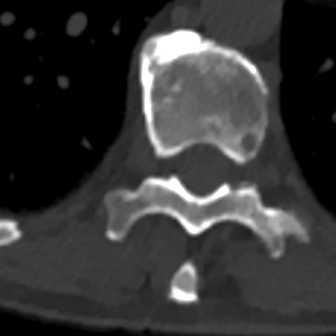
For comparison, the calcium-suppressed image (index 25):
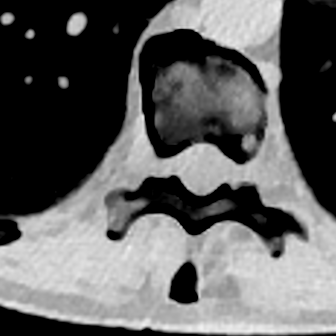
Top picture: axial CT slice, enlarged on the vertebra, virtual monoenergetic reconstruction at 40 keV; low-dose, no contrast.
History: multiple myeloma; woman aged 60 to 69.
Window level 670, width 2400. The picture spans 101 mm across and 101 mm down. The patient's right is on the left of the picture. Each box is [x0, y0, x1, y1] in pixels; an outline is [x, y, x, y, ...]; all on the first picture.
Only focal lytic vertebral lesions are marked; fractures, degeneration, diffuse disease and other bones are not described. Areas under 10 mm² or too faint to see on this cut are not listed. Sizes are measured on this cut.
Region: thoracic spine.
Spine lesions on this image:
Focal lytic lesion, 5 by 4 mm, at [241, 133, 255, 150].
Summary: one focal lytic lesion.